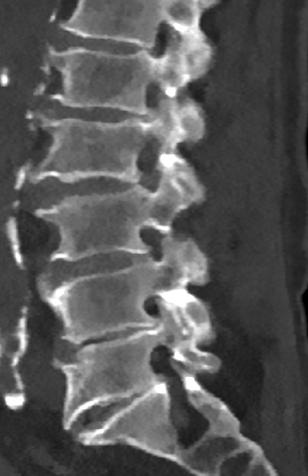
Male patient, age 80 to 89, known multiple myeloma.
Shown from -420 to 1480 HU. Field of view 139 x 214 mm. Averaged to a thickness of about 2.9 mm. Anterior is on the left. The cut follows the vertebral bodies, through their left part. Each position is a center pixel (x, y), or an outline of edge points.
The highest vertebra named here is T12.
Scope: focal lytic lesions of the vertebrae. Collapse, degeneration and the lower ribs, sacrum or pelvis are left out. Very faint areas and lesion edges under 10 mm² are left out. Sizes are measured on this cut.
Sagittal CT reformat of the spine, monoenergetic 40 keV image; low-dose, no contrast.
The image shows T12 to L5.
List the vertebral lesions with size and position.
No focal lytic lesion is marked on this image.